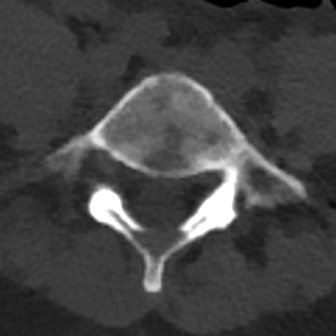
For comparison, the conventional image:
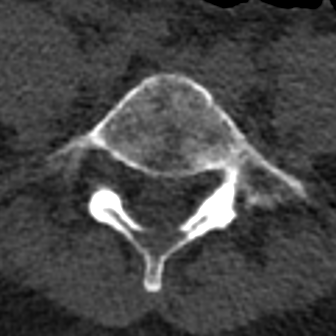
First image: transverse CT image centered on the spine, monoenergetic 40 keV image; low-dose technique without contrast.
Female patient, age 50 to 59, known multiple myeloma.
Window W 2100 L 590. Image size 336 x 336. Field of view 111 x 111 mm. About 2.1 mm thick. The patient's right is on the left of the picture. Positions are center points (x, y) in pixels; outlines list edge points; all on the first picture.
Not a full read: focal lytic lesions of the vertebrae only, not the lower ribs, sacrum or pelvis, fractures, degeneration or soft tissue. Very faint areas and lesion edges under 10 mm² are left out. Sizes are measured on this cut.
Region: lumbar spine.
Level: L5.
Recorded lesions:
Osteolytic lesion, 16 x 12 mm, outline (168, 125) (173, 125) (180, 132) (178, 152) (185, 164) (181, 168) (160, 171) (145, 165) (144, 161) (156, 150) (164, 147). Osteolytic lesion, 4 x 3 mm, at center (212, 138).
Summary: two osteolytic lesions. Largest: 16 x 12 mm.